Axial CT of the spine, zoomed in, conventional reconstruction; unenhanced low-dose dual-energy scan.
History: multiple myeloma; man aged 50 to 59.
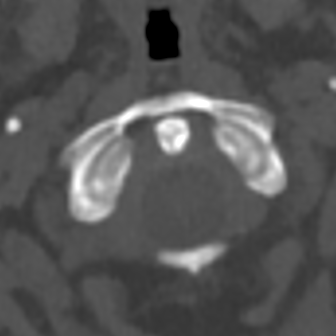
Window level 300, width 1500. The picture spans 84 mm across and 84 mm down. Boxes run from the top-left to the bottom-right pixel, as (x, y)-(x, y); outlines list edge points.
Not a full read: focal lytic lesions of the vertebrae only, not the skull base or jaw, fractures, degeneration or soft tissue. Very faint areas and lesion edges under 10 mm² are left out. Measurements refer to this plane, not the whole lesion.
Levels in the slice: C1 and C2.
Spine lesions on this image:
No focal lytic lesion is marked on this image.